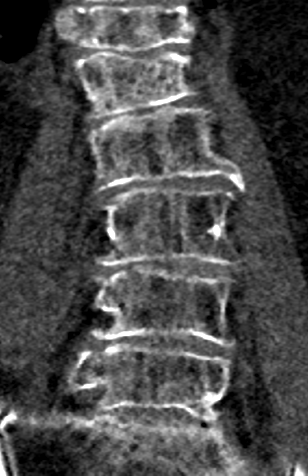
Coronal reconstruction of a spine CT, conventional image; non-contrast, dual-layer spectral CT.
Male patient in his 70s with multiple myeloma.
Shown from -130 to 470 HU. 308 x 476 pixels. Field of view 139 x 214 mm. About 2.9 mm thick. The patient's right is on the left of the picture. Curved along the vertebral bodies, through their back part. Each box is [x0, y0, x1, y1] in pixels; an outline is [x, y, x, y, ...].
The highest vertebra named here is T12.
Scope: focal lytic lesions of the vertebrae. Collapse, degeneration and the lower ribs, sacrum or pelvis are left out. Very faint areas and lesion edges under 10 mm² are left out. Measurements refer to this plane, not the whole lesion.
Vertebrae in view: T12 to L5.
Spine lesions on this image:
11 x 9 mm osteolytic lesion, at [158, 13, 177, 35]; about 10 HU inside. 10 x 4 mm osteolytic lesion, at [103, 147, 113, 168]. Osteolytic lesion, 11 x 6 mm, at [147, 151, 161, 173]; about -30 HU inside. 23 x 12 mm osteolytic lesion, at [171, 114, 198, 161]; about -10 HU inside. Osteolytic lesion, 17 x 11 mm, seen as 2 separate areas, of which the first was measured, [188, 198, 213, 232] and [115, 211, 134, 232]; about -40 HU inside. 23 x 9 mm osteolytic lesion, at [197, 286, 218, 334]; about -50 HU inside. 4 x 3 mm osteolytic lesion, at [134, 380, 141, 387]. Osteolytic lesion, 9 x 6 mm, at [149, 370, 163, 389]; about 0 HU inside.
In all, eight osteolytic lesions on this image.